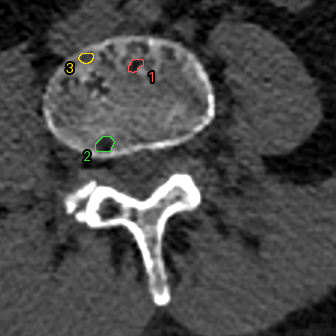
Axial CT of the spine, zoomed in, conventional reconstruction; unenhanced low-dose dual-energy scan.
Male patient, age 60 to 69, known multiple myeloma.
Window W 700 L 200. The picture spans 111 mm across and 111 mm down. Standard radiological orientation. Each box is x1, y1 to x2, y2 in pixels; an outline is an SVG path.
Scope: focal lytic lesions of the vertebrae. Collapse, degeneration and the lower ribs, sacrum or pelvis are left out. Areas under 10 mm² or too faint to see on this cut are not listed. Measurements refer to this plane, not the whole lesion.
Lumbar spine.
Vertebra: x1=43 y1=36 x2=213 y2=304.
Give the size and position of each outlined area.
1. Lytic lesion, 5 x 3 mm, at x1=129 y1=60 x2=142 y2=71.
2. Lytic lesion, 6 x 4 mm, at x1=96 y1=137 x2=113 y2=150.
3. Lytic lesion, 4 x 3 mm, at x1=79 y1=54 x2=92 y2=62.